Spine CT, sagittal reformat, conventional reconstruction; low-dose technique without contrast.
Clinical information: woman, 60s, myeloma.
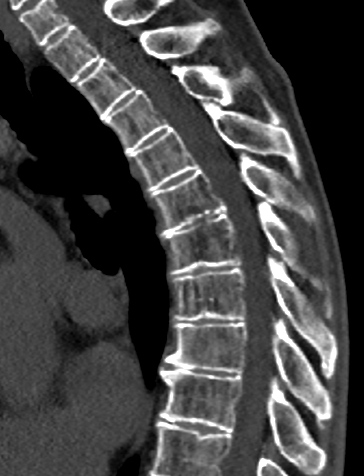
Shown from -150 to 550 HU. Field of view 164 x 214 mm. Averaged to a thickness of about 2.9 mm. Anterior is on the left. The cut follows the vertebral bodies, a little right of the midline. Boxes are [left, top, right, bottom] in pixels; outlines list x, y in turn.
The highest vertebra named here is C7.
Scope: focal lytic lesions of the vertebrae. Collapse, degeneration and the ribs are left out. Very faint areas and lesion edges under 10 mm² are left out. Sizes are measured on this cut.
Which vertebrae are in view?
The image shows C7 to T10.
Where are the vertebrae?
C7: [21, 0, 67, 45]
T1: [45, 0, 172, 81]
T2: [77, 19, 217, 118]
T3: [105, 67, 280, 152]
T4: [130, 103, 300, 189]
T5: [153, 156, 315, 233]
T6: [166, 201, 297, 273]
T7: [175, 258, 337, 375]
T8: [166, 320, 330, 420]
T9: [162, 370, 324, 474]
T10: [150, 423, 286, 475]
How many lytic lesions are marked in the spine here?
Twelve osteolytic lesions.
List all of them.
Osteolytic lesion, 6 x 3 mm, seen as 2 separate areas, of which the first was measured, [110, 73, 121, 80] and [88, 79, 100, 86].
Osteolytic lesion, 16 x 6 mm, outline [187, 77, 195, 77, 201, 84, 206, 84, 208, 89, 217, 89, 219, 92, 215, 95, 196, 93, 186, 83]; mean about 20 HU.
Osteolytic lesion, 7 x 4 mm, seen as 2 separate areas, of which the first was measured, [142, 153, 152, 166] and [149, 168, 159, 179].
Osteolytic lesion, 12 x 5 mm, at [176, 205, 201, 220]; mean about 0 HU.
Osteolytic lesion, 16 x 8 mm, at [189, 228, 208, 261]; mean about -10 HU.
Osteolytic lesion, 13 x 6 mm, at [216, 228, 231, 253]; mean about 20 HU.
Osteolytic lesion, 18 x 12 mm, seen as 3 separate areas, of which the first was measured, outline [210, 280, 221, 285, 216, 290, 216, 292, 219, 293, 217, 302, 221, 309, 208, 309, 207, 304, 202, 303, 200, 305, 200, 310, 197, 313, 194, 313, 193, 311, 196, 309, 196, 302, 203, 300, 203, 287, 206, 286], [182, 283, 188, 315] and [193, 282, 200, 298]; mean about 50 HU.
Osteolytic lesion, 13 x 7 mm, at [190, 332, 206, 359]; mean about 80 HU.
Osteolytic lesion, 5 x 4 mm, at [221, 358, 230, 366].
Osteolytic lesion, 12 x 5 mm, seen as 2 separate areas, of which the first was measured, [181, 389, 193, 413] and [197, 401, 205, 409]; mean about 20 HU.
Osteolytic lesion, partly visible, at [164, 437, 185, 475]; mean about 30 HU.
Osteolytic lesion, 5 x 4 mm, at [187, 444, 195, 453].